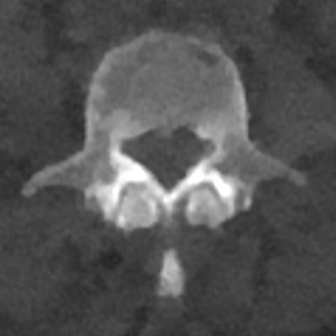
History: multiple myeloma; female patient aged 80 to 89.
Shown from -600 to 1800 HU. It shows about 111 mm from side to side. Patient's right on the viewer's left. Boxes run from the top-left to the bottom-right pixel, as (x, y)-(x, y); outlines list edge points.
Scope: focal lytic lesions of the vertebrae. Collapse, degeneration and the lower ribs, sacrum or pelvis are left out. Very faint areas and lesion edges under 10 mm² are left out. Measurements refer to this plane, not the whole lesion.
Transverse CT image centered on the spine, monoenergetic 40 keV image; low-dose technique without contrast.
The slice lies in the lumbar spine.
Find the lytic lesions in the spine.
- Osteolytic lesion, 0.7 x 0.4 cm, at (197, 50)-(216, 66).